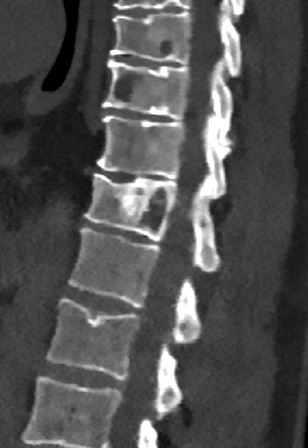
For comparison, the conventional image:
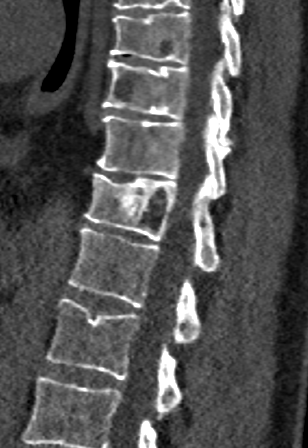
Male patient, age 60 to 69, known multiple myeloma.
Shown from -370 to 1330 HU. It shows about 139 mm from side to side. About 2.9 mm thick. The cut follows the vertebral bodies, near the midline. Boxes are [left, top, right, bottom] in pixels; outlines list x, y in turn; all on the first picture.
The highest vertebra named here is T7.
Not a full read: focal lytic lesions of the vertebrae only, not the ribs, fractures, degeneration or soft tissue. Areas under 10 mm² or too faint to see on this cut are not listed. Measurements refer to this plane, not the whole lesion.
First image: spine CT, sagittal reformat, monoenergetic 40 keV image; non-contrast, dual-layer spectral CT.
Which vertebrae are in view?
Vertebrae in view: T7 to L2.
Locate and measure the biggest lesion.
19 x 9 mm osteolytic lesion, outline [158, 189, 163, 189, 165, 202, 161, 200, 157, 201, 163, 205, 163, 215, 157, 229, 153, 230, 148, 224, 141, 222, 140, 220, 143, 214, 149, 211, 149, 201].
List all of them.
- 7 x 6 mm osteolytic lesion, at [160, 40, 172, 54].
- 15 x 10 mm osteolytic lesion, at [114, 73, 141, 101].
- 19 x 9 mm osteolytic lesion, outline [158, 189, 163, 189, 165, 202, 161, 200, 157, 201, 163, 205, 163, 215, 157, 229, 153, 230, 148, 224, 141, 222, 140, 220, 143, 214, 149, 211, 149, 201].